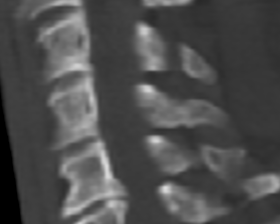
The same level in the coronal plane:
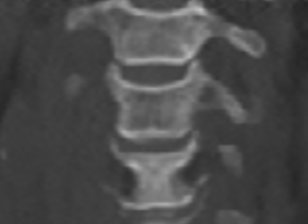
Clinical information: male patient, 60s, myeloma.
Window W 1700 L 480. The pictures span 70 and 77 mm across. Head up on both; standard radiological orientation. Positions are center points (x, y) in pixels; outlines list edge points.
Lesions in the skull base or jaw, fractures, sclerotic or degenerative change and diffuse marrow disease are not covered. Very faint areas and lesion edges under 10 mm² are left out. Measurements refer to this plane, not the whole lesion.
Sagittal and coronal CT close-ups of one vertebra, conventional image; low-dose, no contrast.
The pictures show the cervical spine.
Centered on C4. Also in view: C2, C3, C5 and C6.
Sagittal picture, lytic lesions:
No focal lytic lesion is marked on this image.
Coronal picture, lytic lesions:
No focal lytic lesion is marked on this image.